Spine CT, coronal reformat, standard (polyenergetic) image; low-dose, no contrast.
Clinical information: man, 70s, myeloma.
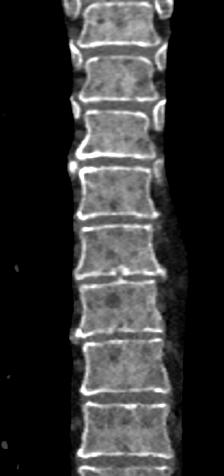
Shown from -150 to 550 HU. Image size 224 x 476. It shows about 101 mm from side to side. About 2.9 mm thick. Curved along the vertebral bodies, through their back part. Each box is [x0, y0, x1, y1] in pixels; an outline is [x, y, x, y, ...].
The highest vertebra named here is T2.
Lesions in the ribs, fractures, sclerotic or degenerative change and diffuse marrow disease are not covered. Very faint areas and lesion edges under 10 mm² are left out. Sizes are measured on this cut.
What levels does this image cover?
Vertebrae in view: T2 to T10.
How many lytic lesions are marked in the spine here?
Three focal osteolytic lesions.
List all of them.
- Focal osteolytic lesion, 6 mm, at [138, 77, 150, 85].
- Focal osteolytic lesion, 6 mm, at [84, 232, 96, 239].
- Focal osteolytic lesion, 7 mm, at [105, 294, 120, 307].